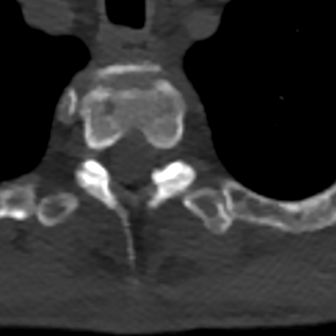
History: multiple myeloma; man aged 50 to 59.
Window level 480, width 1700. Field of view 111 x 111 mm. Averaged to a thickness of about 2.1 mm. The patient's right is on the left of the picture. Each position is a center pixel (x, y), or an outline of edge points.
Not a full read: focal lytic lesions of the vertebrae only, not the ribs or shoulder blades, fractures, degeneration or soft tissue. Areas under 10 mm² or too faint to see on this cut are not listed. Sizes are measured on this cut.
Axial CT slice, enlarged on the vertebra, 40 keV virtual monoenergetic image; unenhanced low-dose dual-energy scan.
Region: thoracic spine.
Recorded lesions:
5 mm focal lytic lesion, at center (110, 108).
In all, one focal lytic lesion on this image.